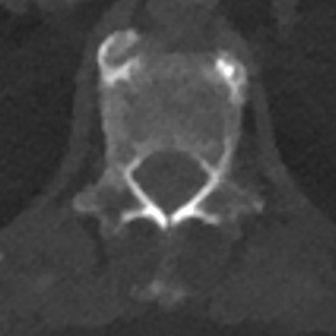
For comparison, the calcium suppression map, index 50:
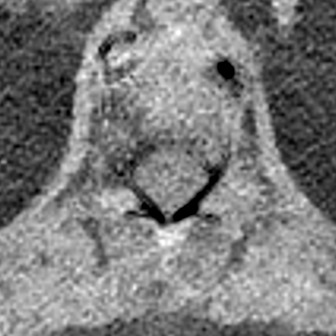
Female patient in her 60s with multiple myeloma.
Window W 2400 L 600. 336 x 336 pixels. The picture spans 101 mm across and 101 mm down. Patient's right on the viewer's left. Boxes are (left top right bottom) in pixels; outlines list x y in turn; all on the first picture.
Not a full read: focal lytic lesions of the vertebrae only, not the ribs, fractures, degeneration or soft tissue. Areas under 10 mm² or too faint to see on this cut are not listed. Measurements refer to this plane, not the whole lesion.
Top picture: transverse CT image centered on the spine, 40 keV virtual monoenergetic image; low-dose technique without contrast.
The slice lies in the thoracic spine.
The slice passes through T12.
The vertebra's cross-section is at (73 31 249 232).
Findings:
[{"label": "focal lytic lesion", "size": "9 x 5 mm", "location": "outline (125 192 131 195 131 204 122 207 115 216 106 213 108 203)"}]